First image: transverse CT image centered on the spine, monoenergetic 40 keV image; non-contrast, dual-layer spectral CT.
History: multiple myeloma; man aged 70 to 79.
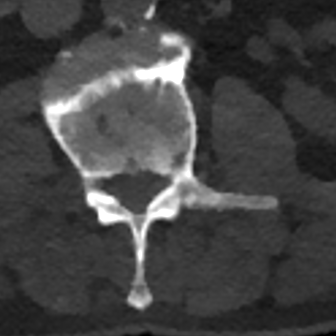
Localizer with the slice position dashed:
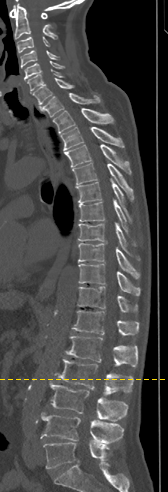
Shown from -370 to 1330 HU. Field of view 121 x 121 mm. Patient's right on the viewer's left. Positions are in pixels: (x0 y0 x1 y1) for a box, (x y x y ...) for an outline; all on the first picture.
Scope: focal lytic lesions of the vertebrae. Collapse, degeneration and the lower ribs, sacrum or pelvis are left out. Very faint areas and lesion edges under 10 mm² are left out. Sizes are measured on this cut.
The slice passes through L2.
Findings:
0.8 x 0.4 cm focal osteolytic lesion, at (96 114 108 135).
Summary: one focal osteolytic lesion.